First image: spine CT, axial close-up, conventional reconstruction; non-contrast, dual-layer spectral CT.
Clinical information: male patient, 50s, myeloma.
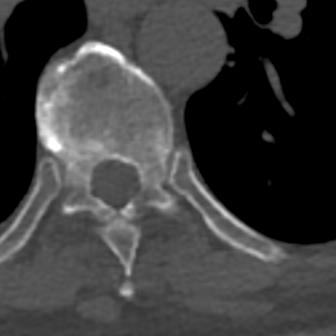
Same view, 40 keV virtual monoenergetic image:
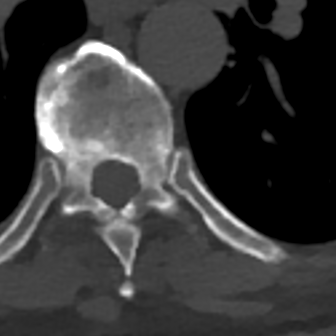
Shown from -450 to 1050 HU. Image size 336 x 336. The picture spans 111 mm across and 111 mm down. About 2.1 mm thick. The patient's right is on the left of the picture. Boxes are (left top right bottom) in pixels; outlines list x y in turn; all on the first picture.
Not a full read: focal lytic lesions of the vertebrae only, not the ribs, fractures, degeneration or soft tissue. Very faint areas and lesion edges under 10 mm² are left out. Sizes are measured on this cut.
Thoracic spine.
The slice cuts parts of T8 and T9.
Vertebra: (38 42 175 218).
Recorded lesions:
- Osteolytic lesion, 10 x 7 mm, at (88 59 108 87); about 60 HU inside.